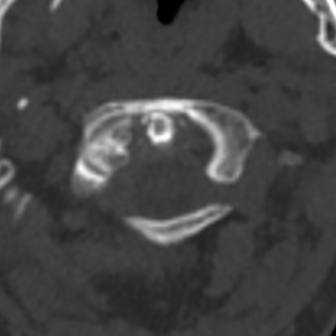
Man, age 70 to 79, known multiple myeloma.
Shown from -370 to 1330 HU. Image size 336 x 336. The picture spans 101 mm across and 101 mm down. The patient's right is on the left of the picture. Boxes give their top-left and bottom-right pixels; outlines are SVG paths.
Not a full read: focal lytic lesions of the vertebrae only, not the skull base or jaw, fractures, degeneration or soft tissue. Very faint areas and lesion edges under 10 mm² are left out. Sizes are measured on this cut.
Axial CT of the spine, zoomed in, conventional image; unenhanced low-dose dual-energy scan.
The slice cuts parts of C1 and C2.
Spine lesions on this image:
No focal lytic lesion is marked on this image.